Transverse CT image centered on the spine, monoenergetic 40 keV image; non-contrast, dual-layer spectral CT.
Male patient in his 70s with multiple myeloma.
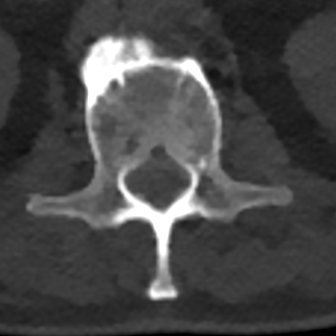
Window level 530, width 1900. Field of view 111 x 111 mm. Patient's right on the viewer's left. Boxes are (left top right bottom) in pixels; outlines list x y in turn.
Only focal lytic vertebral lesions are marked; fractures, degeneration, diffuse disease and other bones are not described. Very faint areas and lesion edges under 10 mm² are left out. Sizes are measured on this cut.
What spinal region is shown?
Lumbar spine.
The vertebra's cross-section is at (27 37 292 299).
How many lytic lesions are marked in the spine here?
Two lytic lesions.
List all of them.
7 x 5 mm lytic lesion, at (100 115 114 136).
9 x 4 mm lytic lesion, at (122 132 138 154).